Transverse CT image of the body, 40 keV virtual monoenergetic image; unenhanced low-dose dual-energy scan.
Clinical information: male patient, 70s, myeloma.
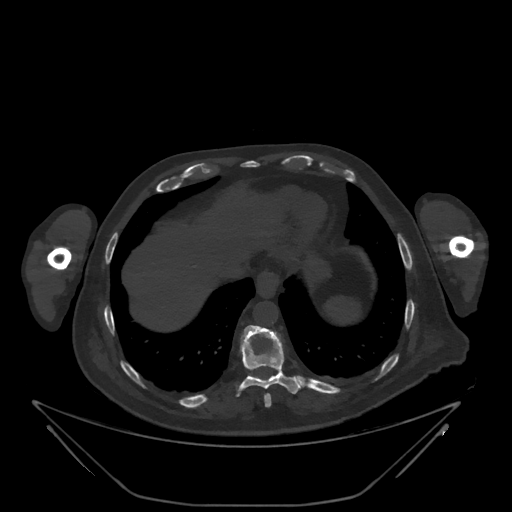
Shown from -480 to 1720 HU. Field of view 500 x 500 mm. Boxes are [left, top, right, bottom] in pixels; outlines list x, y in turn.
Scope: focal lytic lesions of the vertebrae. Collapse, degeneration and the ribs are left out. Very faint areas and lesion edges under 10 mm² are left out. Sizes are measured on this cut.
Thoracic spine.
Vertebra: [240, 325, 299, 393].
Findings:
Osteolytic lesion, 25 x 20 mm, outline [255, 334, 260, 334, 261, 337, 270, 339, 272, 341, 272, 347, 270, 351, 268, 350, 264, 353, 254, 354, 253, 347, 250, 344, 250, 342, 252, 341, 250, 337].